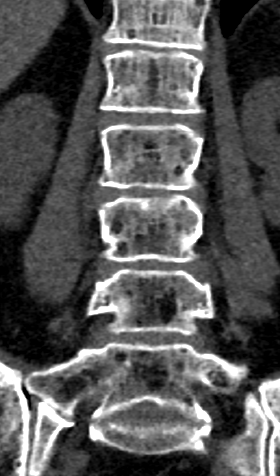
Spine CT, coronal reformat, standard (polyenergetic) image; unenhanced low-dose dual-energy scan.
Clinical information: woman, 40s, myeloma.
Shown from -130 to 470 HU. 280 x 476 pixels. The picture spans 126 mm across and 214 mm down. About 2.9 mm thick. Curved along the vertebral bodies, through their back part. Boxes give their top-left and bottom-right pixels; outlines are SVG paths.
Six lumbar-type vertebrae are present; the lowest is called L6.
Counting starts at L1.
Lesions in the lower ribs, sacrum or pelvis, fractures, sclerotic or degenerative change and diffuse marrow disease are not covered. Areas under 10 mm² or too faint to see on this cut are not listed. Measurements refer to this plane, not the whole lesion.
Levels shown: L1 to L6.
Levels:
L1: x1=103 y1=0 x2=210 y2=48; L2: x1=100 y1=51 x2=201 y2=113; L3: x1=98 y1=124 x2=201 y2=189; L4: x1=98 y1=196 x2=201 y2=262; L5: x1=87 y1=269 x2=212 y2=334; L6: x1=24 y1=343 x2=246 y2=419
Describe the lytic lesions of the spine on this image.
4 by 3 mm focal osteolytic lesion, at x1=128 y1=30 x2=134 y2=38. Partly shown focal osteolytic lesion, at x1=196 y1=0 x2=203 y2=6. 16 by 5 mm focal osteolytic lesion, at x1=147 y1=60 x2=158 y2=95; about 0 HU inside. 7 by 4 mm focal osteolytic lesion, in 2 parts (size of the first), x1=141 y1=140 x2=155 y2=148 and x1=144 y1=152 x2=160 y2=160. 11 by 5 mm focal osteolytic lesion, at x1=111 y1=210 x2=123 y2=233; about 0 HU inside. 8 by 6 mm focal osteolytic lesion, at x1=115 y1=241 x2=127 y2=257. 4 by 3 mm focal osteolytic lesion, at x1=135 y1=235 x2=142 y2=241. 16 by 8 mm focal osteolytic lesion, at x1=157 y1=290 x2=175 y2=323; about -80 HU inside. 19 by 8 mm focal osteolytic lesion, outline M86 369H91L99 373V377L95 383H92L90 377H85L86 385L83 389L72 395L61 392L65 381L72 376H79L82 371Z; about -50 HU inside. Focal osteolytic lesion, 17 by 12 mm, at x1=130 y1=362 x2=166 y2=389; about -50 HU inside.
In all, ten focal osteolytic lesions on this image.